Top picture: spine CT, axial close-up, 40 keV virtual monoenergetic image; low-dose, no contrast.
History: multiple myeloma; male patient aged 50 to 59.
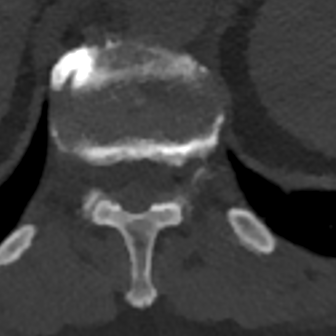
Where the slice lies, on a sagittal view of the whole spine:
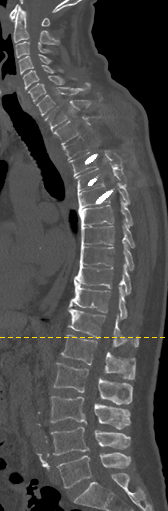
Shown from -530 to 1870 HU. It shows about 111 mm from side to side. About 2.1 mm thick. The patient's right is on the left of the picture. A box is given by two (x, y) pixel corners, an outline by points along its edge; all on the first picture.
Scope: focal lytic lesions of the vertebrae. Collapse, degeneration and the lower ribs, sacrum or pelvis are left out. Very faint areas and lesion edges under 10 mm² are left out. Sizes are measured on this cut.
Levels in the slice: T12 and L1.
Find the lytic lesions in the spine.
No lytic lesion is recorded on this cut.